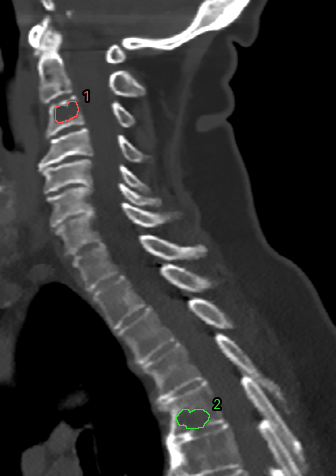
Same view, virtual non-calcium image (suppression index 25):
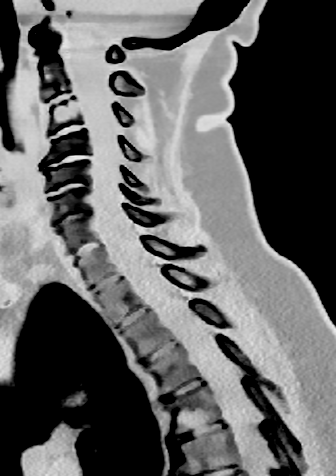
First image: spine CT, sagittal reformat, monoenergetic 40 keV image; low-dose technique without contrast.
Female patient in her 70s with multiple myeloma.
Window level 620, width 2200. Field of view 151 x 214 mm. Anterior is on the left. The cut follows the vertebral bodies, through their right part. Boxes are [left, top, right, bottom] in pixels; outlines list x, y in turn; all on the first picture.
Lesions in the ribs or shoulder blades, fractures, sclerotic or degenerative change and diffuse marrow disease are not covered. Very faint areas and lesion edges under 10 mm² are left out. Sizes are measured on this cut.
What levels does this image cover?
Levels shown: C1 to T7.
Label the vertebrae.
C1: [29, 20, 125, 63]
C2: [35, 25, 144, 102]
C3: [46, 97, 134, 136]
C4: [39, 128, 145, 168]
C5: [41, 159, 148, 192]
C6: [47, 184, 159, 226]
C7: [56, 203, 163, 253]
T1: [73, 235, 204, 290]
T2: [93, 264, 204, 329]
T3: [118, 298, 227, 364]
T4: [143, 334, 278, 400]
T5: [160, 377, 291, 435]
T6: [166, 419, 305, 475]
T7: [231, 469, 284, 475]
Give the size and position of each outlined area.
1. Focal osteolytic lesion, 1.1 x 0.7 cm, outline [70, 102, 74, 102, 76, 105, 77, 110, 75, 115, 68, 119, 58, 121, 56, 119, 56, 108, 67, 106].
2. Focal osteolytic lesion, 1.4 x 0.8 cm, outline [183, 410, 187, 410, 189, 413, 195, 410, 202, 410, 208, 416, 202, 426, 187, 427, 183, 423, 180, 424, 177, 419].